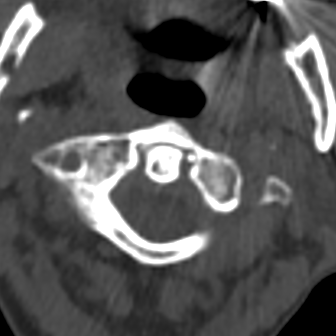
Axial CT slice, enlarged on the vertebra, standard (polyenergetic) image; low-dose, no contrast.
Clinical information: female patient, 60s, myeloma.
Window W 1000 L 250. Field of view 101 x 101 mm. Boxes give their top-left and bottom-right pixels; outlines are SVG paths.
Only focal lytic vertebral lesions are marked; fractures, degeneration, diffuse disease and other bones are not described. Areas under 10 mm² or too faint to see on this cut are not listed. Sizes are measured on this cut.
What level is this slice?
The slice cuts parts of C1 and C2.
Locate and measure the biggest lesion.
No lytic lesion was outlined on this cut.